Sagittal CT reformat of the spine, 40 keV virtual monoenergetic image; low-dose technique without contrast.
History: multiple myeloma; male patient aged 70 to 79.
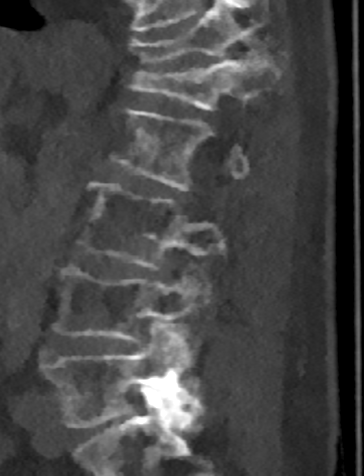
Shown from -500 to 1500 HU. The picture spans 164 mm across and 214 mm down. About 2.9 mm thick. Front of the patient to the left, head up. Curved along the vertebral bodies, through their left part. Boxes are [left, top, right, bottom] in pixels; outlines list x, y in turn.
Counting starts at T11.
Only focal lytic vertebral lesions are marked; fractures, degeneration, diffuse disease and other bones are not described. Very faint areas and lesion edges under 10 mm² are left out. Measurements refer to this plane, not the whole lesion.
Vertebrae in view: T11 to L5.
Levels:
T11: [122, 0, 243, 32]; T12: [130, 0, 270, 62]; L1: [130, 49, 284, 109]; L2: [113, 110, 246, 190]; L3: [78, 182, 224, 267]; L4: [52, 268, 211, 341]; L5: [41, 323, 201, 428]
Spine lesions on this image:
Osteolytic lesion, 14 x 9 mm, outline [201, 27, 212, 28, 218, 32, 218, 37, 207, 47, 191, 44, 191, 40, 195, 37, 195, 32]. Osteolytic lesion, 13 x 6 mm, at [184, 81, 209, 97]. Osteolytic lesion, 15 x 6 mm, seen as 2 separate areas, of which the first was measured, [160, 123, 192, 135] and [162, 143, 174, 154]. 39 x 23 mm osteolytic lesion, outline [114, 195, 131, 202, 147, 203, 149, 211, 155, 208, 160, 215, 169, 210, 172, 214, 162, 237, 159, 238, 155, 232, 135, 232, 122, 239, 120, 245, 98, 245, 91, 242, 91, 229, 108, 218, 106, 199]. Osteolytic lesion, 13 x 6 mm, at [71, 285, 83, 313]. Osteolytic lesion, 21 x 15 mm, outline [134, 284, 138, 285, 136, 296, 131, 304, 125, 306, 122, 312, 126, 321, 111, 323, 110, 313, 102, 302, 104, 298, 103, 293, 113, 286, 129, 287]. Osteolytic lesion, 5 x 3 mm, at [160, 299, 166, 310]. Osteolytic lesion, 16 x 8 mm, outline [93, 364, 104, 364, 106, 368, 105, 372, 98, 381, 90, 381, 89, 380, 93, 375, 90, 373, 78, 387, 74, 375, 81, 374, 83, 368, 87, 369].
Total: eight osteolytic lesions. The largest measures 39 x 23 mm.